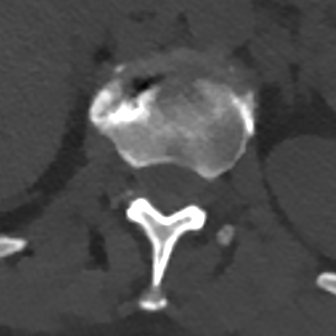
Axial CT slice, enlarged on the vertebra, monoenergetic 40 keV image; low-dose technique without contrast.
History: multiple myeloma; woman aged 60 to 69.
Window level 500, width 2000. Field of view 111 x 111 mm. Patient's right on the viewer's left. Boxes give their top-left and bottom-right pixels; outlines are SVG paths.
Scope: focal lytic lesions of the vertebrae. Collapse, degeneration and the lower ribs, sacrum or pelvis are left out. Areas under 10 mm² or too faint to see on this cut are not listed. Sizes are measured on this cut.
Region: lumbar spine.
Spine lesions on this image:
No focal lytic lesion is marked on this image.